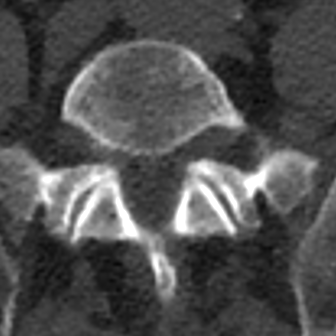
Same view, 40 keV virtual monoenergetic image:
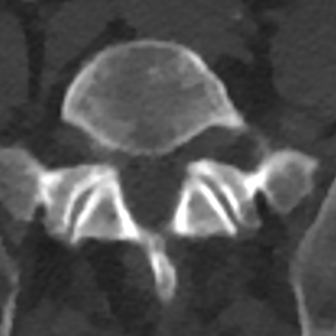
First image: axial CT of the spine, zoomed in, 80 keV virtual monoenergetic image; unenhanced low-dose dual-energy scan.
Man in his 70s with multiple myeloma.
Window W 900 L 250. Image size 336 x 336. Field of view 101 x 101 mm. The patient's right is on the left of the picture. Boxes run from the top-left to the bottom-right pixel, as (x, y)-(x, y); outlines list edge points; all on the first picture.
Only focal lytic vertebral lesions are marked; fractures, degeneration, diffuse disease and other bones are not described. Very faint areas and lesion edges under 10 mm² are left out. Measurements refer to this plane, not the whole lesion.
Lumbar spine.
Vertebra: (64, 38)-(242, 297).
Findings:
No lytic lesion is recorded on this cut.